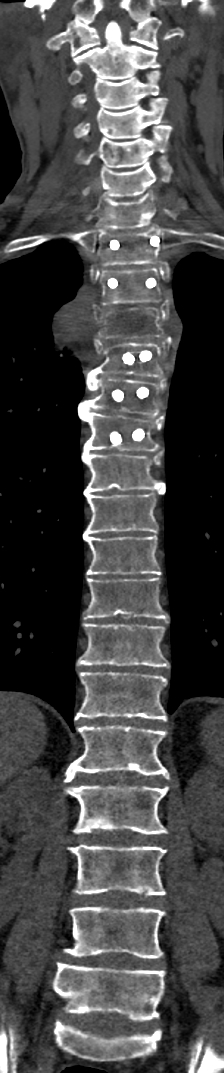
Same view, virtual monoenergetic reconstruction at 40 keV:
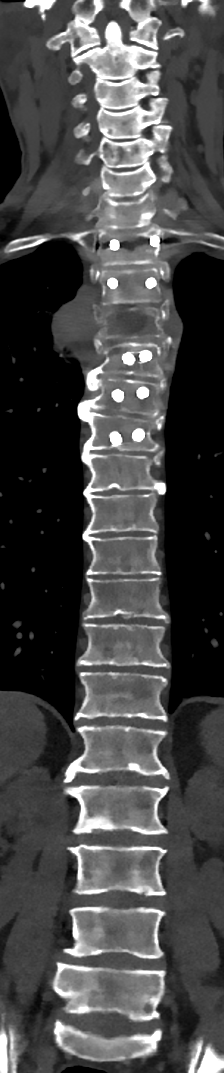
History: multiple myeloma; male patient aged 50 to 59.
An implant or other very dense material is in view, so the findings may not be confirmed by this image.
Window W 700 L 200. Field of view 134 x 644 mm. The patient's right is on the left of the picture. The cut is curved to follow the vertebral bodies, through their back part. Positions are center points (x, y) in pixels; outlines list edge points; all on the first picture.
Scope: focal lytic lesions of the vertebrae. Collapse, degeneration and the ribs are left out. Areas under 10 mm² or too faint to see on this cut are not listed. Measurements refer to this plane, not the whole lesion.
First image: spine CT, coronal reformat, standard (polyenergetic) image; unenhanced low-dose dual-energy scan.
Vertebrae in view: C1 to L5.
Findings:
- 7 x 4 mm lytic lesion, in 2 parts (size of the first), center (121, 153) and center (105, 146).
- 8 x 6 mm lytic lesion, at center (107, 652).
- 5 x 5 mm lytic lesion, at center (147, 1008).